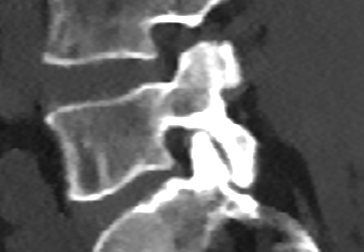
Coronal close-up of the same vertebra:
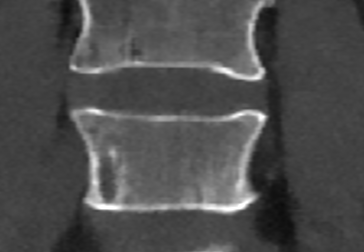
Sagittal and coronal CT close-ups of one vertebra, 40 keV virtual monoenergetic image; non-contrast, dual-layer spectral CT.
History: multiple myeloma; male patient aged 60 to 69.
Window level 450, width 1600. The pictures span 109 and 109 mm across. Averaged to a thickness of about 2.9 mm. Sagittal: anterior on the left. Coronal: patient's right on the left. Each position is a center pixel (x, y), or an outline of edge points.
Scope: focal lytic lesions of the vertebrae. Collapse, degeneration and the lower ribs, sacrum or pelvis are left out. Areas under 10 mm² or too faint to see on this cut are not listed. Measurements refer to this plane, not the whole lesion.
The pictures show the lumbar spine.
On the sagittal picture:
- 10 x 6 mm osteolytic lesion, at center (88, 172).
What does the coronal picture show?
10 x 5 mm osteolytic lesion, at center (106, 182).
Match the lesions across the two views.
Sagittal center (88, 172) matches coronal center (106, 182); AP 7 mm, transverse 5 mm, craniocaudal 10 mm.